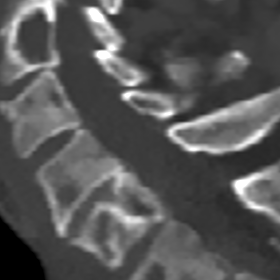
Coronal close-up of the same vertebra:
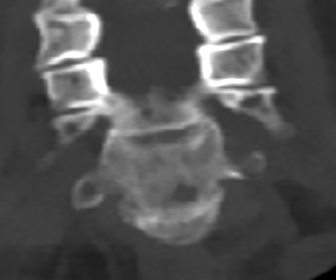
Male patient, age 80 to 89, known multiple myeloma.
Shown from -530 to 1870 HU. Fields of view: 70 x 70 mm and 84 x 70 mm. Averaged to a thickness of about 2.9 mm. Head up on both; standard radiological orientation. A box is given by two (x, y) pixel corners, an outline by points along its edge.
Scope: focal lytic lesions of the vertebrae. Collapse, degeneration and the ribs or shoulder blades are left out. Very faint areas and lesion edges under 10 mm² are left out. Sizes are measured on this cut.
Two enlarged CT reformats of a vertebra, sagittal then coronal, virtual monoenergetic reconstruction at 40 keV; low-dose, no contrast.
Cervical and thoracic spine.
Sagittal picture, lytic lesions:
- 13 mm focal osteolytic lesion, outline (35, 13) (42, 15) (50, 31) (47, 35) (46, 60) (33, 63) (17, 45) (21, 23).
- 6 mm focal osteolytic lesion, outline (64, 185) (72, 185) (78, 192) (67, 204) (56, 197).
- 10 mm focal osteolytic lesion, in 2 parts (size of the first), outline (102, 212) (109, 215) (106, 250) (95, 240) (95, 222) and outline (129, 194) (135, 195) (151, 212) (137, 214) (126, 201).
- Partly shown focal osteolytic lesion, at (145, 263)-(164, 279).
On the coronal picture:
- 8 mm focal osteolytic lesion, outline (182, 184) (195, 188) (195, 199) (167, 205) (167, 198).
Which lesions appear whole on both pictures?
Sagittal (56, 185)-(78, 204) matches coronal (165, 184)-(195, 205).